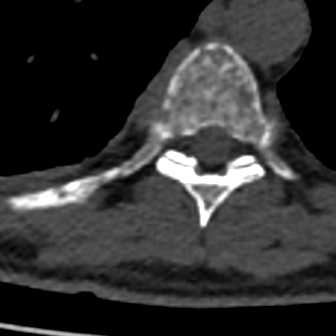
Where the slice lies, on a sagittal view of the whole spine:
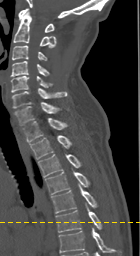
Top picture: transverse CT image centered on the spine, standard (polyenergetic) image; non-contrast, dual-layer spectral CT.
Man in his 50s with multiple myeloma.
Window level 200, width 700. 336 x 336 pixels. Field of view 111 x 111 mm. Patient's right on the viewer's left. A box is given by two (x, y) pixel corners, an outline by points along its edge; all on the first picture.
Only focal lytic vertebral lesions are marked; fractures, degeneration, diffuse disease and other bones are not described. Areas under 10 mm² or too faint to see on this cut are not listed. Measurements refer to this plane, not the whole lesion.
The slice cuts parts of T6 and T7.
T6 lies at (156, 43)-(264, 223).
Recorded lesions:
5 by 4 mm osteolytic lesion, at (156, 111)-(168, 122). 12 by 6 mm osteolytic lesion, at (195, 49)-(232, 66); mean about 110 HU. Osteolytic lesion, 6 by 4 mm, at (239, 88)-(252, 104).
In all, three osteolytic lesions on this image. The largest measures 12 by 6 mm.